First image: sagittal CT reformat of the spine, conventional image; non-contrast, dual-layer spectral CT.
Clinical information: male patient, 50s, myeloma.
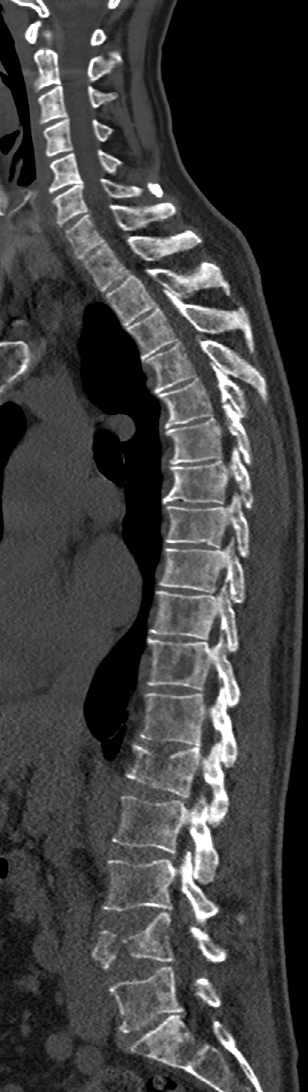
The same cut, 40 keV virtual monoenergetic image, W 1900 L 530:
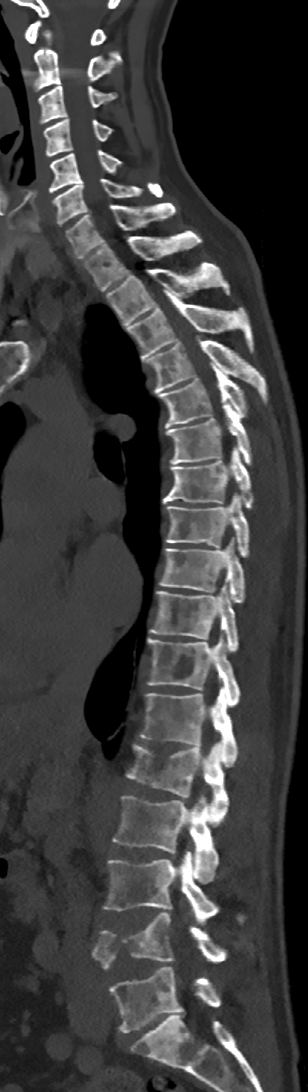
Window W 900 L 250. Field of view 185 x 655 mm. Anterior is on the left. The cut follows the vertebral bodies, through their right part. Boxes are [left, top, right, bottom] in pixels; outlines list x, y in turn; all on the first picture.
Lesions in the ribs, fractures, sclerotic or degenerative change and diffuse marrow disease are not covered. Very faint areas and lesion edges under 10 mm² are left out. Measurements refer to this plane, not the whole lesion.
The image shows C1 to L5.
Findings:
[{"label": "lytic lesion", "size": "9 by 4 mm", "location": "[158, 273, 170, 283]"},
{"label": "lytic lesion", "size": "10 by 5 mm", "location": "[141, 325, 149, 340]"},
{"label": "lytic lesion", "size": "10 by 7 mm", "location": "in 2 parts (size of the first), [161, 354, 175, 365] and [161, 368, 170, 383]"},
{"label": "lytic lesion", "size": "7 by 6 mm", "location": "[191, 486, 200, 497]"},
{"label": "lytic lesion", "size": "10 by 6 mm", "location": "[179, 522, 189, 538]"},
{"label": "lytic lesion", "size": "9 by 6 mm", "location": "[175, 552, 185, 566]"},
{"label": "lytic lesion", "size": "16 by 5 mm", "location": "[171, 600, 178, 626]"},
{"label": "lytic lesion", "size": "16 by 12 mm", "location": "in 2 parts (size of the first), outline [181, 654, 191, 657, 192, 671, 187, 676, 175, 678, 173, 677, 171, 669, 173, 665, 179, 661] and [157, 645, 172, 665]"},
{"label": "lytic lesion", "size": "16 by 8 mm", "location": "[147, 757, 167, 775]"},
{"label": "lytic lesion", "size": "13 by 9 mm", "location": "[133, 810, 150, 828]"},
{"label": "lytic lesion", "size": "25 by 15 mm", "location": "in 2 parts (size of the first), outline [145, 876, 147, 876, 146, 901, 126, 902, 123, 907, 116, 903, 116, 897, 118, 900, 125, 900, 127, 898, 126, 893, 130, 889, 130, 884, 133, 882, 133, 879, 136, 879, 139, 882] and [151, 885, 157, 893]"},
{"label": "lytic lesion", "size": "18 by 11 mm", "location": "outline [118, 936, 121, 937, 121, 941, 123, 943, 127, 943, 129, 940, 133, 940, 136, 944, 138, 944, 137, 950, 130, 951, 129, 953, 119, 953, 119, 949, 116, 948, 114, 951, 110, 951, 108, 947, 115, 937]"},
{"label": "lytic lesion", "size": "16 by 10 mm", "location": "[153, 925, 169, 950]"},
{"label": "lytic lesion", "size": "11 by 6 mm", "location": "[116, 985, 126, 1002]"},
{"label": "lytic lesion", "size": "4 by 3 mm", "location": "[151, 996, 156, 1002]"},
{"label": "lytic lesion", "size": "7 by 4 mm", "location": "[159, 985, 169, 991]"}]